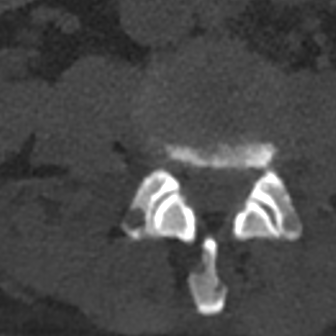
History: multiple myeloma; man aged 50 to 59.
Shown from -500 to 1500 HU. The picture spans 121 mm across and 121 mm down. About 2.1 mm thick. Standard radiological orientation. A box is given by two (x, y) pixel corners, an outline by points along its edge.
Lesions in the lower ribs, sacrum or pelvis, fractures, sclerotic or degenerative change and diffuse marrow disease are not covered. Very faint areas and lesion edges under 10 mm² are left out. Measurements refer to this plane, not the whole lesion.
Spine CT, axial close-up, virtual monoenergetic reconstruction at 40 keV; low-dose technique without contrast.
The slice lies in the lumbar spine.
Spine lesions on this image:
[{"label": "lytic lesion", "size": "0.8 x 0.6 cm", "location": "(125, 208)-(142, 228)"}]